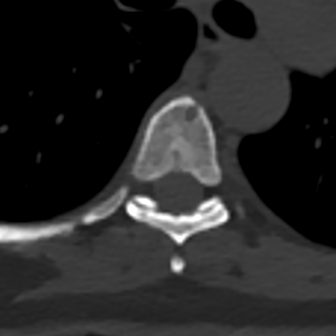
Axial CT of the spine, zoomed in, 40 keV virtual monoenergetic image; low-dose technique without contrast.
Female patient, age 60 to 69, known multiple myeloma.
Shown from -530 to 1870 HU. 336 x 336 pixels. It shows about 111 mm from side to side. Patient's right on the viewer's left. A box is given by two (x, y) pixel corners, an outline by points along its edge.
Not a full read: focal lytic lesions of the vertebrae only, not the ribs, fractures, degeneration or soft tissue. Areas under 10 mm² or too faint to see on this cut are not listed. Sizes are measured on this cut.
Thoracic spine.
The vertebra's cross-section is at (127, 98)-(226, 242).
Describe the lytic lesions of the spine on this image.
0.5 x 0.4 cm focal osteolytic lesion, at (186, 107)-(197, 120).
Total: one focal osteolytic lesion.